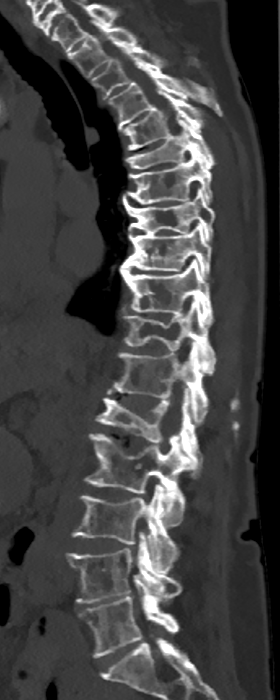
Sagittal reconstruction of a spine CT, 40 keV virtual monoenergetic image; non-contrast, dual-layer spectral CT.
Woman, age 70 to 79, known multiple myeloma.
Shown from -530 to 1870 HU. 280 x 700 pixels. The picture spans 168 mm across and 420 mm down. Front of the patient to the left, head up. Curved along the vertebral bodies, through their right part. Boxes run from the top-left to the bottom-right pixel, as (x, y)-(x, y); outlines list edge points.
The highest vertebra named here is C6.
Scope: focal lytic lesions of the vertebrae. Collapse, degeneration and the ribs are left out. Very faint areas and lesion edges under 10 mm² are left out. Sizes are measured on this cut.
The image shows C6 to L5.
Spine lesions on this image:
- Focal osteolytic lesion, partly visible, at (38, 0)-(43, 7).
- Focal osteolytic lesion, 11 mm, at (68, 21)-(78, 38).
- Focal osteolytic lesion, 9 mm, at (81, 58)-(93, 70).
- Focal osteolytic lesion, 12 mm, at (99, 72)-(117, 89).
- Focal osteolytic lesion, 11 mm, at (136, 126)-(149, 143).
- Focal osteolytic lesion, 10 mm, at (164, 172)-(174, 187).
- Focal osteolytic lesion, 15 mm, at (156, 210)-(177, 226).
- Focal osteolytic lesion, 17 mm, at (146, 239)-(172, 255).
- Focal osteolytic lesion, 19 mm, seen as 2 separate areas, of which the first was measured, (149, 280)-(171, 306) and (140, 295)-(148, 308).
- Focal osteolytic lesion, 16 mm, seen as 2 separate areas, of which the first was measured, (139, 322)-(164, 337) and (192, 323)-(196, 330).
- Focal osteolytic lesion, 14 mm, at (130, 365)-(143, 385).
- Focal osteolytic lesion, 9 mm, at (117, 414)-(130, 423).
- Focal osteolytic lesion, 28 mm, outline (114, 454) (118, 454) (126, 461) (149, 455) (154, 460) (156, 468) (147, 470) (141, 479) (134, 480) (130, 485) (125, 485) (113, 479) (112, 455).
- Focal osteolytic lesion, 27 mm, at (96, 503)-(130, 533).
- Focal osteolytic lesion, 20 mm, seen as 3 separate areas, of which the first was measured, outline (92, 563) (94, 563) (94, 567) (91, 570) (92, 574) (108, 572) (111, 575) (112, 587) (109, 591) (105, 591) (102, 588) (102, 584) (99, 581) (92, 581) (92, 575) (87, 572) (87, 567), (120, 554)-(125, 576) and (99, 560)-(104, 567).
- Focal osteolytic lesion, 6 mm, at (167, 584)-(175, 591).
- Focal osteolytic lesion, 10 mm, at (86, 614)-(99, 626).
- Focal osteolytic lesion, 11 mm, at (108, 629)-(119, 644).